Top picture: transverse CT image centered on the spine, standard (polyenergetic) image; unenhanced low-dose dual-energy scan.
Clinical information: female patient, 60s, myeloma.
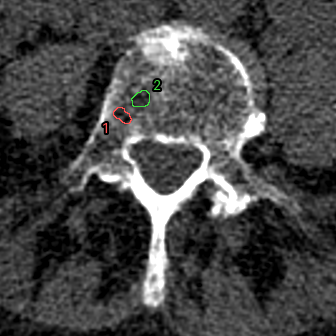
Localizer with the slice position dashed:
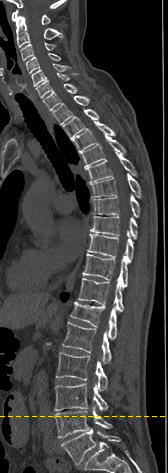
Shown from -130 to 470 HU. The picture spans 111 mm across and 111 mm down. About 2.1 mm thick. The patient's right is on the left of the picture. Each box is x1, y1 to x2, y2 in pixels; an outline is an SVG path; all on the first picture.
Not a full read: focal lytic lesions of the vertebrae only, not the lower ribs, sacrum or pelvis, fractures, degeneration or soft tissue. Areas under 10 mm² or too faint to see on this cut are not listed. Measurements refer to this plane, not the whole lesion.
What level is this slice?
Levels in the slice: L3 and L4.
Vertebra: x1=64 y1=25 x2=296 y2=305.
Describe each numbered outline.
1. Lytic lesion, 6 mm, at x1=114 y1=108 x2=130 y2=122.
2. Lytic lesion, 6 mm, at x1=132 y1=91 x2=148 y2=105.